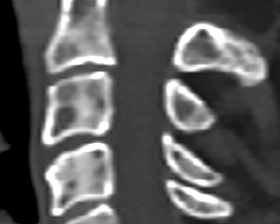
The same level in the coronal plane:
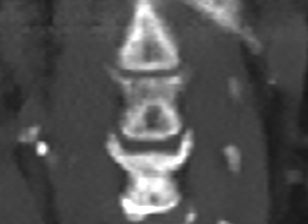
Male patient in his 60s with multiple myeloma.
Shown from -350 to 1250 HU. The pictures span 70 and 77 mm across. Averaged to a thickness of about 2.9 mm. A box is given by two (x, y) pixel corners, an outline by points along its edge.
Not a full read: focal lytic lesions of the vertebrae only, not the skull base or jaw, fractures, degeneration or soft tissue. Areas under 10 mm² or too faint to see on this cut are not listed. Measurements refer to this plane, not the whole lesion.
Spine CT, one level in sagittal and coronal reformats, monoenergetic 40 keV image; low-dose, no contrast.
Region: cervical spine.
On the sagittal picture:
| Finding | Size | Location |
|---|---|---|
| lytic lesion | partly visible | (73, 0)-(91, 21) |
| lytic lesion | 8 x 4 mm | (54, 108)-(72, 134) |
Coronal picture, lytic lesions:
| Finding | Size | Location |
|---|---|---|
| lytic lesion | 7 x 5 mm | (143, 106)-(165, 131) |
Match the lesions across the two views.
Sagittal (54, 108)-(72, 134) matches coronal (143, 106)-(165, 131); AP 5 mm, transverse 6 mm, craniocaudal 7 mm.